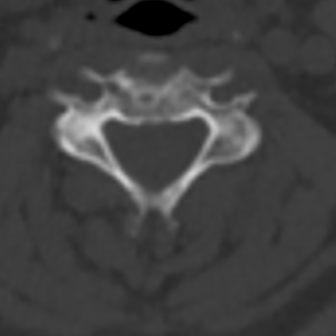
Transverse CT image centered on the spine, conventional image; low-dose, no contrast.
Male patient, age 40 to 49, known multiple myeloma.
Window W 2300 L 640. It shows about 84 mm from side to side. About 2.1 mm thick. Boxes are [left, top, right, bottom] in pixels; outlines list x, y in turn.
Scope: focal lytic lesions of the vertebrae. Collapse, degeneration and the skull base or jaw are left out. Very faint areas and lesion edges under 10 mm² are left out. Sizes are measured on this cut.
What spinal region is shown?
Region: cervical spine.
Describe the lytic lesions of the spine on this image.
No lytic lesion is recorded on this cut.